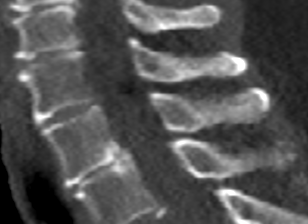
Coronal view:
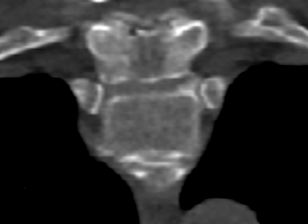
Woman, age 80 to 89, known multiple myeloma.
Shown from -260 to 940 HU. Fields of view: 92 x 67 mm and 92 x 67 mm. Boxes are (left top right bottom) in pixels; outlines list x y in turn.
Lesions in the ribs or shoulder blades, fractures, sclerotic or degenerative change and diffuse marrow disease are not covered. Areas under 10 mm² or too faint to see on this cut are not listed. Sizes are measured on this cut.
Sagittal and coronal CT close-ups of one vertebra, standard (polyenergetic) image; low-dose technique without contrast.
Cervical and thoracic spine.
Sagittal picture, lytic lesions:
Focal osteolytic lesion, partly visible, at (132 214 174 223).
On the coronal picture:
No focal lytic lesion is marked on this image.